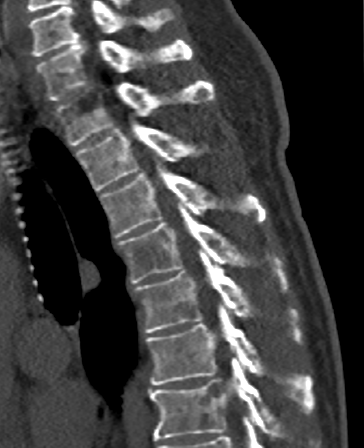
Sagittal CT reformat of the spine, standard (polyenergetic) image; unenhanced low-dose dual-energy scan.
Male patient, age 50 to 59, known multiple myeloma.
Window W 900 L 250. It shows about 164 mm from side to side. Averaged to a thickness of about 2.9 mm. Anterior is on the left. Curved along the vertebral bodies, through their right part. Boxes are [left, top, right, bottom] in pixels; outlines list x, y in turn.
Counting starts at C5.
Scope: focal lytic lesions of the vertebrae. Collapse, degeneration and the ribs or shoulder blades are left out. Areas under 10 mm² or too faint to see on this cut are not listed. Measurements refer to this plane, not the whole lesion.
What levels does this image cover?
Vertebrae in view: C5 to T8.
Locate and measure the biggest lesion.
17 mm lytic lesion, at [134, 245, 169, 271]; mean about 80 HU.
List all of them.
- 6 mm lytic lesion, at [51, 80, 62, 93].
- 11 mm lytic lesion, at [78, 92, 97, 113]; mean about -40 HU.
- 17 mm lytic lesion, at [134, 245, 169, 271]; mean about 80 HU.
- 10 mm lytic lesion, in 2 parts (size of the first), [176, 302, 196, 317] and [161, 288, 172, 297].
- 6 mm lytic lesion, at [178, 419, 188, 431].
- 14 mm lytic lesion, at [200, 382, 222, 405]; mean about 70 HU.
- 7 mm lytic lesion, at [200, 414, 209, 428].